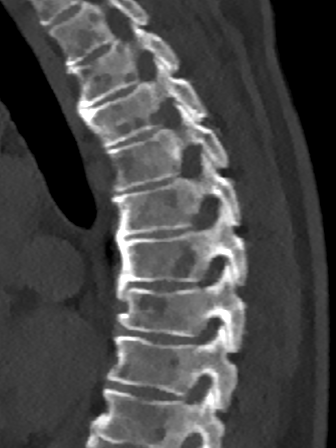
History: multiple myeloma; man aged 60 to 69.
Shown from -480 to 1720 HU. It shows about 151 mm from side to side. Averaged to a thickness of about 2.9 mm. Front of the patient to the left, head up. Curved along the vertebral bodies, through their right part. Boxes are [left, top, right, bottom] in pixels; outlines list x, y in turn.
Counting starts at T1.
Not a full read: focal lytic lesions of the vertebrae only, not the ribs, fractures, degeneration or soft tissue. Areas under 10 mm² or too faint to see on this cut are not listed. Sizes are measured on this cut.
Spine CT, sagittal reformat, virtual monoenergetic reconstruction at 40 keV; low-dose, no contrast.
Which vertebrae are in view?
The image shows T1 to T10.
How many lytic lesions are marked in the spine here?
13 osteolytic lesions.
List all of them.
- Osteolytic lesion, partly visible, at [41, 0, 53, 20].
- Osteolytic lesion, 13 x 8 mm, outline [80, 29, 89, 29, 96, 33, 97, 36, 91, 38, 89, 46, 83, 49, 84, 52, 82, 55, 77, 55, 77, 50, 81, 48, 79, 36, 77, 34].
- Osteolytic lesion, 8 x 5 mm, at [95, 74, 111, 84].
- Osteolytic lesion, 5 x 4 mm, at [125, 74, 134, 83].
- Osteolytic lesion, 6 x 5 mm, at [117, 123, 130, 134].
- Osteolytic lesion, 5 x 4 mm, at [134, 118, 143, 127].
- Osteolytic lesion, 8 x 5 mm, at [149, 114, 165, 124].
- Osteolytic lesion, 10 x 7 mm, at [117, 156, 133, 176].
- Osteolytic lesion, 10 x 6 mm, at [164, 190, 177, 207].
- Osteolytic lesion, 16 x 8 mm, at [171, 246, 193, 277].
- Osteolytic lesion, 14 x 10 mm, at [138, 294, 165, 317].
- Osteolytic lesion, 5 x 3 mm, at [170, 360, 178, 367].
- Osteolytic lesion, 19 x 11 mm, outline [138, 404, 150, 405, 158, 409, 155, 414, 150, 416, 153, 419, 164, 420, 163, 428, 165, 431, 162, 439, 152, 439, 155, 436, 155, 430, 158, 428, 156, 425, 142, 426, 137, 419, 138, 413, 141, 410, 146, 409, 145, 407, 137, 406].